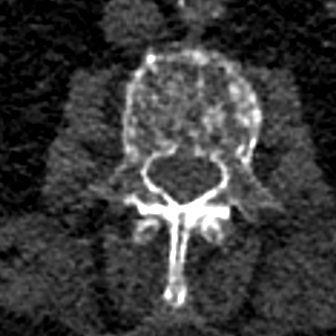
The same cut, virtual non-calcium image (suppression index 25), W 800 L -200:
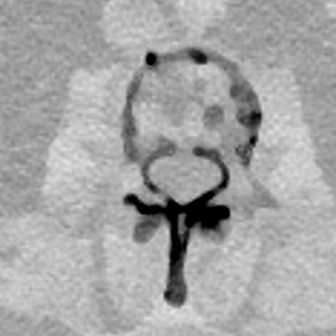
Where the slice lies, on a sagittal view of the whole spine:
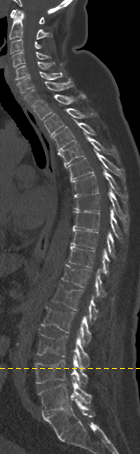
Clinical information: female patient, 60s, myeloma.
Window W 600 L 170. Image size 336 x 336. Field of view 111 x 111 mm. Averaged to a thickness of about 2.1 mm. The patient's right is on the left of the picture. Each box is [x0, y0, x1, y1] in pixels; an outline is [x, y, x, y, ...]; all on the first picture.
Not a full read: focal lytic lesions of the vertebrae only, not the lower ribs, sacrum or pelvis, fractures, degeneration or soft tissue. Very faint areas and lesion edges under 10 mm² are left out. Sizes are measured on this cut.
First image: axial CT of the spine, zoomed in, standard (polyenergetic) image; low-dose, no contrast.
Levels in the slice: L2 and L3.
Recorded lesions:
| Label | Size on this cut | Position |
|---|---|---|
| osteolytic lesion | 26 mm | outline [176, 62, 194, 64, 199, 67, 208, 64, 223, 69, 229, 81, 226, 94, 234, 105, 230, 121, 227, 120, 222, 101, 209, 104, 204, 100, 207, 90, 204, 77, 199, 75, 192, 85, 184, 83, 181, 74, 173, 68] |
| osteolytic lesion | 6 mm | [208, 129, 220, 144] |